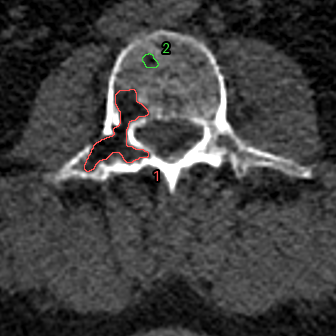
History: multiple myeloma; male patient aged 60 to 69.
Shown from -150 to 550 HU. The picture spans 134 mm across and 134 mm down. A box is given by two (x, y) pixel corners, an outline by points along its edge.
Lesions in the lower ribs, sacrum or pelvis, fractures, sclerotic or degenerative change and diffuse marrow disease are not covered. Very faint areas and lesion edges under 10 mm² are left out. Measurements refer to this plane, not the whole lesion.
Axial CT slice, enlarged on the vertebra, conventional image; low-dose, no contrast.
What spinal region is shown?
Lumbar spine.
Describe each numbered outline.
1. 37 x 22 mm focal osteolytic lesion, outline (130, 90) (134, 91) (135, 101) (147, 113) (128, 121) (125, 129) (125, 145) (135, 150) (142, 150) (147, 155) (127, 161) (119, 151) (112, 151) (87, 170) (85, 165) (94, 146) (112, 137) (115, 134) (114, 129) (121, 123) (121, 111) (116, 103) (116, 95) (120, 91).
2. 6 x 4 mm focal osteolytic lesion, at (143, 54)-(157, 66).